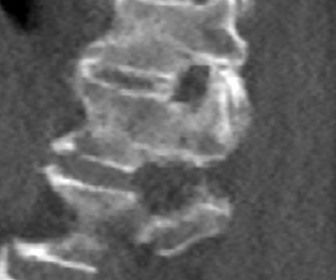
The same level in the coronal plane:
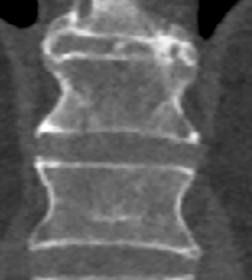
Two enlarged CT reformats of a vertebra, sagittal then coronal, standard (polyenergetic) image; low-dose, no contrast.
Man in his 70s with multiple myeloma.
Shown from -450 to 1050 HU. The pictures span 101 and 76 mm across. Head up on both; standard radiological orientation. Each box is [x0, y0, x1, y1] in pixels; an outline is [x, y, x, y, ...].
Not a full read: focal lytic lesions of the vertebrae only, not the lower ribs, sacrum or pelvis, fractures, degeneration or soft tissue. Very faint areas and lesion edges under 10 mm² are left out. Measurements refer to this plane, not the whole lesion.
Thoracic and lumbar spine.
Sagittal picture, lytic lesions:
Osteolytic lesion, 7 mm, at [73, 137, 94, 154].
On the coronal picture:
5 mm osteolytic lesion, at [175, 120, 186, 135]. 5 mm osteolytic lesion, at [35, 228, 47, 243].
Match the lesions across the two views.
The lesion at [73, 137, 94, 154] (sagittal) is the one at [175, 120, 186, 135] (coronal): 6 mm front to back, 3 mm side to side, 5 mm tall.